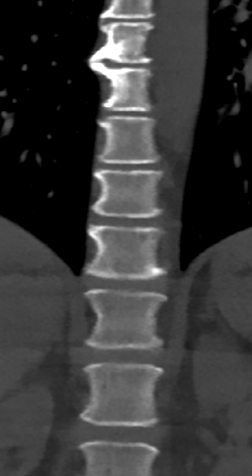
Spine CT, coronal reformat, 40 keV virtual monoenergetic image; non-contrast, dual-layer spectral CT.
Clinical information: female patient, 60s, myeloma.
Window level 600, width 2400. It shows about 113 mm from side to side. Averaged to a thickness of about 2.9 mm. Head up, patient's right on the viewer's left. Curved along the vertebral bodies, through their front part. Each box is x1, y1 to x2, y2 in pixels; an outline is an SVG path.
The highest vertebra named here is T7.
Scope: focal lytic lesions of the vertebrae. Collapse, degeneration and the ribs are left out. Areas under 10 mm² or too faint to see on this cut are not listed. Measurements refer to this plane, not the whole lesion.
The image shows T7 to L3.
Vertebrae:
T7: x1=102 y1=0 x2=153 y2=18
T8: x1=91 y1=22 x2=151 y2=63
T9: x1=91 y1=63 x2=149 y2=110
T10: x1=100 y1=117 x2=157 y2=162
T11: x1=94 y1=169 x2=160 y2=217
T12: x1=85 y1=225 x2=162 y2=278
L1: x1=87 y1=290 x2=164 y2=348
L2: x1=81 y1=364 x2=162 y2=425
L3: x1=80 y1=441 x2=158 y2=475
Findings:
No focal lytic lesion is marked on this image.